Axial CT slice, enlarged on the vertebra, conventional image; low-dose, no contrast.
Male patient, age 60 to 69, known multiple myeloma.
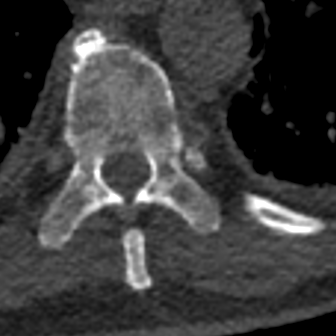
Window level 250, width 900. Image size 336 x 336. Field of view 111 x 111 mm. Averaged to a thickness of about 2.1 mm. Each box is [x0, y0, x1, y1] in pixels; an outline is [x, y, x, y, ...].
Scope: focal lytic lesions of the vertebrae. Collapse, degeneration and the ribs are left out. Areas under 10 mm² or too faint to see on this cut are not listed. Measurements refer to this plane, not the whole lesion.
The slice lies in the thoracic spine.
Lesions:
- 13 x 10 mm focal lytic lesion, outline [91, 99, 98, 100, 99, 106, 105, 110, 97, 118, 102, 124, 98, 128, 78, 134, 74, 128, 74, 124, 78, 121, 76, 108, 80, 103].
- 5 x 4 mm focal lytic lesion, at [136, 64, 149, 78].
- 9 x 7 mm focal lytic lesion, outline [159, 105, 173, 116, 173, 121, 161, 133, 155, 129, 153, 120, 153, 113].